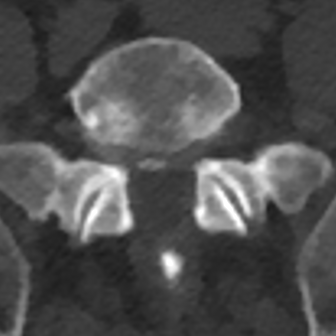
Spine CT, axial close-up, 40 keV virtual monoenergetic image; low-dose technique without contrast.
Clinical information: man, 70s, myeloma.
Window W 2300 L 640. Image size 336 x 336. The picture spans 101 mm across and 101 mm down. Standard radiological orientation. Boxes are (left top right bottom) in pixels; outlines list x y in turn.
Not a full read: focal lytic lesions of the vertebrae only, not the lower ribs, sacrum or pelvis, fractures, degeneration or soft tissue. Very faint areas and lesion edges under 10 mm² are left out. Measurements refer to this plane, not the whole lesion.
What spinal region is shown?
The slice lies in the lumbar spine.
Vertebra: (68 38 246 281).
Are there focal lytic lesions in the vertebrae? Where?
No lytic lesion was outlined on this cut.